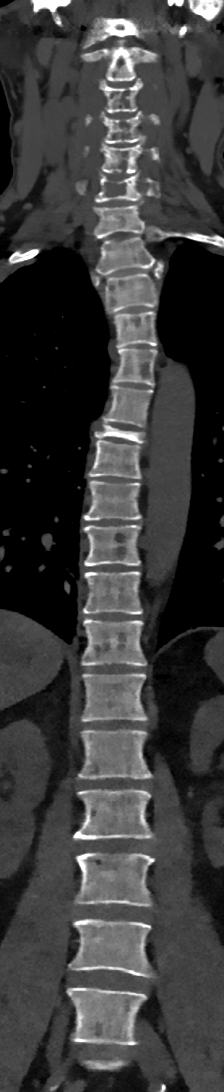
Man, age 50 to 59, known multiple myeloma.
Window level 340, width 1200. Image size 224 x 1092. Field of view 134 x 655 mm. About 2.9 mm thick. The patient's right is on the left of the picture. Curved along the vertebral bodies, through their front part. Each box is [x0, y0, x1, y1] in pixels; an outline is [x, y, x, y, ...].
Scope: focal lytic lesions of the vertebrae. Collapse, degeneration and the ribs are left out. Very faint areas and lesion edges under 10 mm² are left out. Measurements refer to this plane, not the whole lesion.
Coronal reconstruction of a spine CT, virtual monoenergetic reconstruction at 40 keV; low-dose, no contrast.
Vertebrae in view: C1 to L5.
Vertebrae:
C1: [86, 19, 135, 45]
C2: [83, 47, 156, 80]
C3: [100, 79, 142, 112]
C4: [86, 112, 158, 142]
C5: [101, 145, 158, 172]
C6: [76, 176, 160, 201]
C7: [94, 206, 144, 237]
T1: [96, 237, 155, 274]
T2: [105, 274, 157, 312]
T3: [115, 312, 157, 346]
T4: [114, 349, 157, 384]
T5: [104, 386, 152, 426]
T6: [96, 425, 144, 443]
T7: [89, 441, 140, 478]
T8: [84, 481, 140, 519]
T9: [84, 525, 140, 565]
T10: [84, 572, 140, 613]
T11: [81, 620, 145, 664]
T12: [81, 675, 145, 720]
L1: [79, 731, 150, 778]
L2: [73, 790, 152, 839]
L3: [75, 854, 153, 905]
L4: [68, 920, 152, 976]
L5: [67, 988, 146, 1044]
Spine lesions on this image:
5 x 3 mm lytic lesion, at [112, 71, 116, 78]. 6 x 4 mm lytic lesion, at [117, 57, 124, 67]. 14 x 10 mm lytic lesion, seen as 2 separate areas, of which the first was measured, [112, 89, 130, 108] and [110, 92, 117, 97]. Lytic lesion, 12 x 4 mm, seen as 2 separate areas, of which the first was measured, [112, 133, 131, 139] and [119, 120, 130, 130]. Lytic lesion, 13 x 7 mm, at [116, 151, 127, 170]. Lytic lesion, 15 x 10 mm, at [104, 180, 126, 196]. 6 x 3 mm lytic lesion, at [120, 217, 125, 226]. Lytic lesion, 4 x 3 mm, at [109, 285, 114, 291]. 5 x 4 mm lytic lesion, at [110, 298, 116, 305]. 6 x 5 mm lytic lesion, at [131, 317, 140, 325]. 10 x 6 mm lytic lesion, at [140, 363, 149, 378]. Lytic lesion, 5 x 4 mm, at [110, 447, 117, 453]. 8 x 6 mm lytic lesion, at [114, 533, 125, 543]. Lytic lesion, 8 x 7 mm, at [114, 546, 126, 557]. 7 x 3 mm lytic lesion, at [119, 588, 123, 598]. 12 x 8 mm lytic lesion, seen as 2 separate areas, of which the first was measured, [94, 638, 109, 652] and [117, 633, 126, 649]. 6 x 5 mm lytic lesion, at [91, 765, 98, 774]. 9 x 6 mm lytic lesion, at [91, 1022, 101, 1036].
Total: 18 lytic lesions.